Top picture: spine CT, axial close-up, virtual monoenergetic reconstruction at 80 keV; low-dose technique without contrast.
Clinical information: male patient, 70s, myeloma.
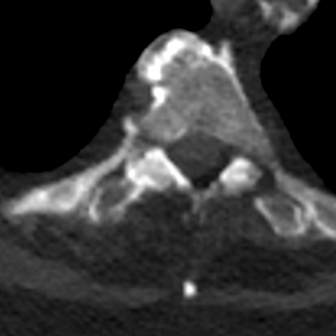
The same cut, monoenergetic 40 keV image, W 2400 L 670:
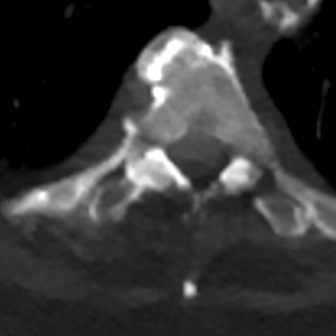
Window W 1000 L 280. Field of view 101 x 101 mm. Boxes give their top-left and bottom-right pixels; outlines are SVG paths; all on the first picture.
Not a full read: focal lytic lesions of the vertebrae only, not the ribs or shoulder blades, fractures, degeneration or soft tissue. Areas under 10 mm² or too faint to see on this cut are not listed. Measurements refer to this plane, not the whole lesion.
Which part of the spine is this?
Region: thoracic spine.
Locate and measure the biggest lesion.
No focal lytic lesion is marked on this image.